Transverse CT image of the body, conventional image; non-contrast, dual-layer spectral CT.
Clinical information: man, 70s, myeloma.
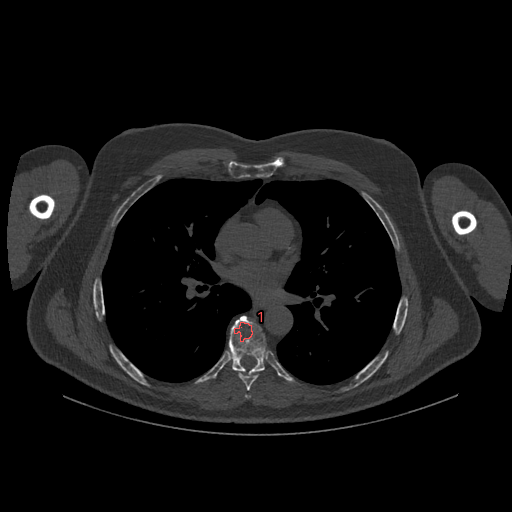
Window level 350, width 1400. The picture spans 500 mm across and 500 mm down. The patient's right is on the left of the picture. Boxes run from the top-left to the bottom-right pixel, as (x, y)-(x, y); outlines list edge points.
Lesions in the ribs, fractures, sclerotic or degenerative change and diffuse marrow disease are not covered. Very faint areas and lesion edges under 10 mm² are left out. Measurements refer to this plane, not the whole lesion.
The slice lies in the thoracic spine.
The vertebra's cross-section is at (229, 316)-(265, 373).
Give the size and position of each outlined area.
1. Lytic lesion, 18 mm, at (235, 323)-(251, 340).